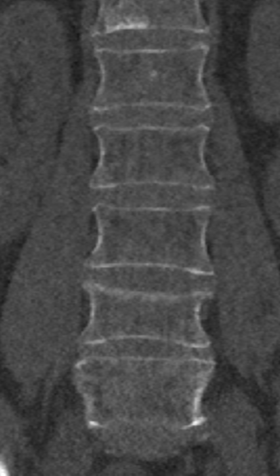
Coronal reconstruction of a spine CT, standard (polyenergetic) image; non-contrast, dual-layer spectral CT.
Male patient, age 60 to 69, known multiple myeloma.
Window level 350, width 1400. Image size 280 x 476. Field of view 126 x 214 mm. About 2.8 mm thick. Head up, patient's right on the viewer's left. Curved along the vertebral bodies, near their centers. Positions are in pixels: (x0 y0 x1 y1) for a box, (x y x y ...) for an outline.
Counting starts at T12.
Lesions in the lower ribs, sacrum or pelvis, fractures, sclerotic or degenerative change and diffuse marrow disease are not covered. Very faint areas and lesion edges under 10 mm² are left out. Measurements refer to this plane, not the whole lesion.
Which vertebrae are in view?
Vertebrae in view: T12 to L5.
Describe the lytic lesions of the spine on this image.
- Focal osteolytic lesion, 5 x 2 mm, at (107 73 117 78).
- Focal osteolytic lesion, 8 x 4 mm, at (108 170 123 179).
- Focal osteolytic lesion, 14 x 7 mm, seen as 2 separate areas, of which the first was measured, (169 139 198 155) and (180 160 193 169).
- Focal osteolytic lesion, 16 x 6 mm, at (105 214 120 247).
- Focal osteolytic lesion, 9 x 7 mm, at (184 220 200 239).
- Focal osteolytic lesion, 12 x 6 mm, at (94 390 111 413).